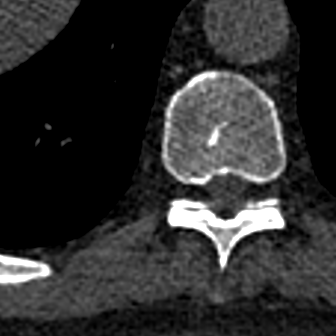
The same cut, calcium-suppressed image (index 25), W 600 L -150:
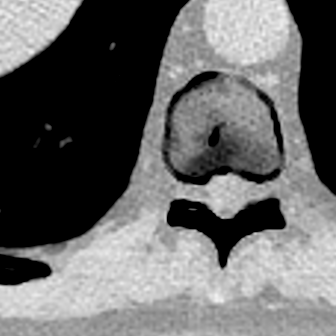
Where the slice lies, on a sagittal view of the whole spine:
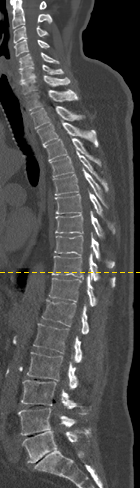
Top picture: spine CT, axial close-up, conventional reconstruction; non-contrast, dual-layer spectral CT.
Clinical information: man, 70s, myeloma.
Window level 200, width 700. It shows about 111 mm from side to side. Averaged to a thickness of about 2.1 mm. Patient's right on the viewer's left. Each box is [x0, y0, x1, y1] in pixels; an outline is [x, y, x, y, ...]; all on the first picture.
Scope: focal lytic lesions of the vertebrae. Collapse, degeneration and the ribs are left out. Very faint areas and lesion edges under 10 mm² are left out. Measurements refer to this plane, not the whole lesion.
Level: T10.
Spine lesions on this image:
No lytic lesion is recorded on this cut.